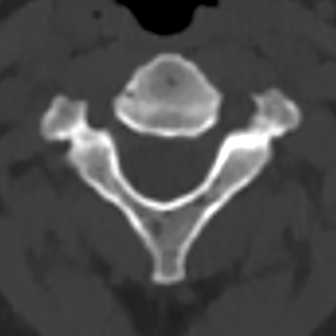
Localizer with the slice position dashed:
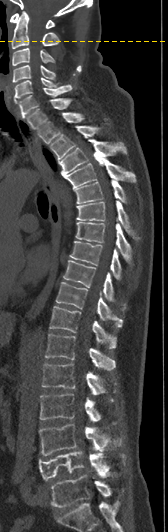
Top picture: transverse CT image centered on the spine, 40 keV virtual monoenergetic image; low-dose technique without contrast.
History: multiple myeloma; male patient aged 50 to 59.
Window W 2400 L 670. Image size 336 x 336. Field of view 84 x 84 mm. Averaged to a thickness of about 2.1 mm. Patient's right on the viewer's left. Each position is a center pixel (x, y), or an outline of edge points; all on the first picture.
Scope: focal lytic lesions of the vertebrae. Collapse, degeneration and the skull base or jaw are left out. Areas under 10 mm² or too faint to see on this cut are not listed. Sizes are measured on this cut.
The slice passes through C2.
Recorded lesions:
No lytic lesion is recorded on this cut.